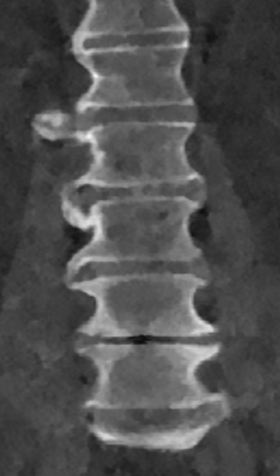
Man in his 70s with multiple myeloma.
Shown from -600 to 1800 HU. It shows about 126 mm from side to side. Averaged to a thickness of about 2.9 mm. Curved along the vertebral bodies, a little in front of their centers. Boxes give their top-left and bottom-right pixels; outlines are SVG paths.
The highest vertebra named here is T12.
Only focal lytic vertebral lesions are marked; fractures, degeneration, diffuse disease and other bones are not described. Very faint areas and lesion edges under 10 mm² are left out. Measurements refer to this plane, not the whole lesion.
Coronal reconstruction of a spine CT, 40 keV virtual monoenergetic image; low-dose, no contrast.
The image shows T12 to L5.
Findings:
0.8 x 0.6 cm focal lytic lesion, at x1=139 y1=5 x2=155 y2=19. 0.8 x 0.6 cm focal lytic lesion, at x1=111 y1=152 x2=125 y2=169. 0.5 x 0.3 cm focal lytic lesion, at x1=158 y1=212 x2=167 y2=219.
Total: three focal lytic lesions.